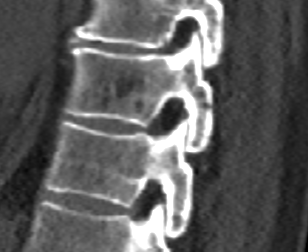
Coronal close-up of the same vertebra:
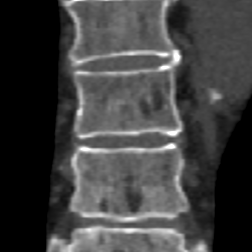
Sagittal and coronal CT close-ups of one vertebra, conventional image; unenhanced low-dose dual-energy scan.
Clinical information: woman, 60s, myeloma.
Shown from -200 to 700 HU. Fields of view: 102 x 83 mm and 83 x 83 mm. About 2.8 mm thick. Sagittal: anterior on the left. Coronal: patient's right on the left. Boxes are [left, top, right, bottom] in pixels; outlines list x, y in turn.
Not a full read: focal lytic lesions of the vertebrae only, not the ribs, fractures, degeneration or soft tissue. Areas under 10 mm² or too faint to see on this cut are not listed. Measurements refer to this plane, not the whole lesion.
Thoracic spine.
Centered on T9. Neighbors in view: T8, T10 and T11.
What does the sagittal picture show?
Osteolytic lesion, 6 x 4 mm, at [94, 93, 109, 108].
Osteolytic lesion, 11 x 7 mm, outline [132, 68, 140, 80, 140, 85, 125, 96, 118, 97, 116, 80, 119, 76, 129, 75]; attenuation near 0 HU.
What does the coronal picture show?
Osteolytic lesion, 11 x 7 mm, outline [154, 86, 161, 91, 163, 103, 159, 110, 152, 111, 147, 117, 142, 113, 139, 102, 141, 100, 149, 102, 152, 99]; attenuation near 10 HU.
Osteolytic lesion, 5 x 2 mm, at [100, 197, 107, 211].
Osteolytic lesion, 7 x 5 mm, at [125, 191, 141, 211].
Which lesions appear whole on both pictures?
Sagittal [116, 68, 140, 97] matches coronal [139, 86, 163, 117]; AP 8 mm, transverse 8 mm, craniocaudal 10 mm.